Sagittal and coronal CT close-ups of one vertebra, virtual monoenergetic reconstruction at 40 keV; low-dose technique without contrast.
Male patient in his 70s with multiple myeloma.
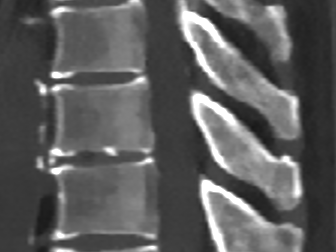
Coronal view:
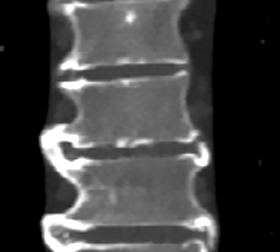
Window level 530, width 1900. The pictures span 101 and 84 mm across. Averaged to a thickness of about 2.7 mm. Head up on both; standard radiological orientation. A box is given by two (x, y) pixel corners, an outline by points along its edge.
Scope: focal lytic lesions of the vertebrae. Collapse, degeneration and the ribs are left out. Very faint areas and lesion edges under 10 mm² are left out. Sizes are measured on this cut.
The pictures show the thoracic spine.
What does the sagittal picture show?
No lytic lesion was outlined on this cut.
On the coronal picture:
No lytic lesion is recorded on this cut.